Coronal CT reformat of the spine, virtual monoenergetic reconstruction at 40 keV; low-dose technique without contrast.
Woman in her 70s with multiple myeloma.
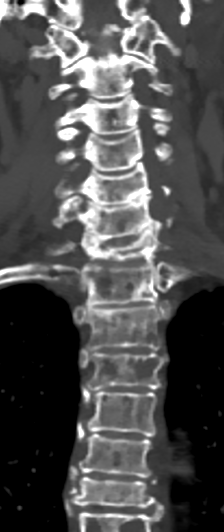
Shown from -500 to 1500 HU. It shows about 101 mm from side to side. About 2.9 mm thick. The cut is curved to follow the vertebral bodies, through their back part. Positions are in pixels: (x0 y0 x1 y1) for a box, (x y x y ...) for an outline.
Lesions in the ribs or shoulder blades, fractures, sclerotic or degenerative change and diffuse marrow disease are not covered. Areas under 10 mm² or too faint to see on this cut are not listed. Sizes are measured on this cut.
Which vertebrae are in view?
The image shows C1 to T7.
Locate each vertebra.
C1: (29 16 170 68)
C2: (48 25 172 99)
C3: (55 93 172 134)
C4: (57 124 171 171)
C5: (55 162 167 205)
C6: (54 191 171 238)
C7: (50 214 159 260)
T1: (84 258 156 304)
T2: (90 305 159 349)
T3: (90 353 161 389)
T4: (88 392 156 435)
T5: (79 435 150 476)
T6: (75 478 152 507)
T7: (79 514 150 531)
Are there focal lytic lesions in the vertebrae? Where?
Focal lytic lesion, 5 mm, at (140 39 146 49).
Focal lytic lesion, 5 mm, at (123 66 132 76).
Focal lytic lesion, 9 mm, at (105 109 117 128).
Focal lytic lesion, 6 mm, at (116 219 126 231).
Focal lytic lesion, 10 mm, at (97 274 112 296).
Focal lytic lesion, 6 mm, at (145 331 156 342).
Focal lytic lesion, 9 mm, at (100 360 117 376).
Focal lytic lesion, 13 mm, at (129 359 157 378).
Focal lytic lesion, 8 mm, at (123 398 132 415).
Focal lytic lesion, 6 mm, at (114 452 120 465).
Focal lytic lesion, partly visible, seen as 2 separate areas, (120 519 143 531) and (86 518 100 531).